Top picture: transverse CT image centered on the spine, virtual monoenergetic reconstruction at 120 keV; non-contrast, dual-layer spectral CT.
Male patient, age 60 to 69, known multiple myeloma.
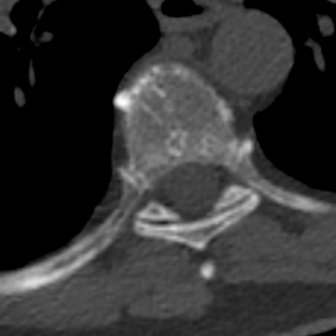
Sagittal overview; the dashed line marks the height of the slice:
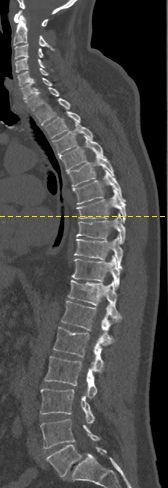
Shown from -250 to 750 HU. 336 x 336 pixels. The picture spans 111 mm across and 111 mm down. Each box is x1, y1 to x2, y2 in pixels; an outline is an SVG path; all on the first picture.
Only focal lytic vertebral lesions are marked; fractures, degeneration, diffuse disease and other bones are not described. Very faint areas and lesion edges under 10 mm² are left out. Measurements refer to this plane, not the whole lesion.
Levels in the slice: T7 and T8.
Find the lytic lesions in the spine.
No lytic lesion is recorded on this cut.